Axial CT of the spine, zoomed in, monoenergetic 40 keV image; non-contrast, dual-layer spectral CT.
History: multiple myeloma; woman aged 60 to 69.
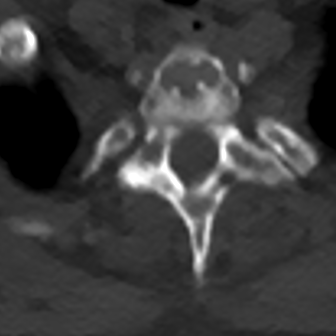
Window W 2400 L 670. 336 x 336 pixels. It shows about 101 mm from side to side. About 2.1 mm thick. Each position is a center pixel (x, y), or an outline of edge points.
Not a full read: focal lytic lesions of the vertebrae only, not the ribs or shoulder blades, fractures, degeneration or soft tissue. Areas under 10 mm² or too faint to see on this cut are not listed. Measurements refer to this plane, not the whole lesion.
Thoracic spine.
The slice cuts parts of T1 and T2.
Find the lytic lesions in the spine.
[{"label": "focal lytic lesion", "size": "18 x 11 mm", "location": "outline (177, 60) (183, 60) (192, 67) (208, 61) (218, 71) (218, 81) (214, 85) (207, 85) (200, 80) (191, 95) (182, 95) (176, 85) (164, 88) (161, 85) (161, 71) (172, 66)"},
{"label": "focal lytic lesion", "size": "6 x 5 mm", "location": "center (153, 151)"}]